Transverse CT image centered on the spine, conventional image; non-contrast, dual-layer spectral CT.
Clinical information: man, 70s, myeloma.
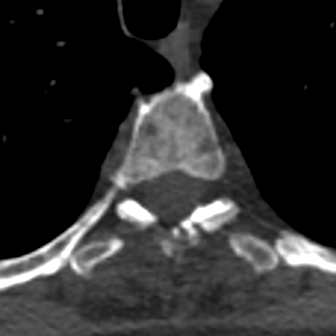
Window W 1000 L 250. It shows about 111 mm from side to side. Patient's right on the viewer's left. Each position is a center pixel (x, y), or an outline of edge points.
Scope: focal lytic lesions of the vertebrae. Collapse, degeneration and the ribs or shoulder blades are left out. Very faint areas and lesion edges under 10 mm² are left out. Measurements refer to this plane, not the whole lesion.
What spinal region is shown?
Thoracic spine.
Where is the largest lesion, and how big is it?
Focal osteolytic lesion, 6 x 4 mm, at center (208, 145).
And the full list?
- Focal osteolytic lesion, 5 x 3 mm, at center (148, 129).
- Focal osteolytic lesion, 6 x 4 mm, at center (208, 145).